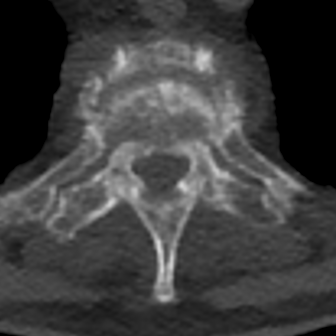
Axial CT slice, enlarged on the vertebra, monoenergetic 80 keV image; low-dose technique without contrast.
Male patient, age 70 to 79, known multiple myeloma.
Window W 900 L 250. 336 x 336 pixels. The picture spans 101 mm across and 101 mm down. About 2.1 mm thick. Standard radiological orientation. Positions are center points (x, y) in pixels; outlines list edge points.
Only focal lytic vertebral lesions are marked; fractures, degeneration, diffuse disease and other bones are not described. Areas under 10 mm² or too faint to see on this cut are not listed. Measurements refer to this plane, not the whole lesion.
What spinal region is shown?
Region: thoracic spine.
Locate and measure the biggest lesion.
No focal lytic lesion is marked on this image.